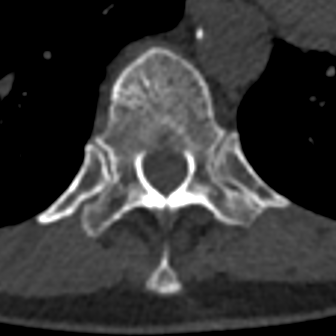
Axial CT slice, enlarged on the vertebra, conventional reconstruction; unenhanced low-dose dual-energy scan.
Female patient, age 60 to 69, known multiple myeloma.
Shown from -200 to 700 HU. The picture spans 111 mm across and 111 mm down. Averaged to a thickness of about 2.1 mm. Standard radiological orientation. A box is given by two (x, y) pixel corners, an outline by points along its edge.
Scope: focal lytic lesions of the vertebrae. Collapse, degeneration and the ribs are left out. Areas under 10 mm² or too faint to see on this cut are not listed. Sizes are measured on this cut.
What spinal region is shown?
The slice lies in the thoracic spine.
The vertebra's cross-section is at (81, 47)-(260, 236).
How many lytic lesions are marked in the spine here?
One lytic lesion.
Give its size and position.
- 0.6 x 0.3 cm lytic lesion, at (196, 164)-(207, 179).